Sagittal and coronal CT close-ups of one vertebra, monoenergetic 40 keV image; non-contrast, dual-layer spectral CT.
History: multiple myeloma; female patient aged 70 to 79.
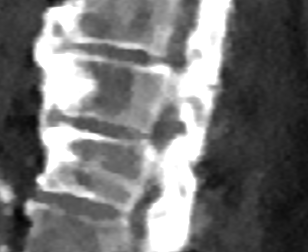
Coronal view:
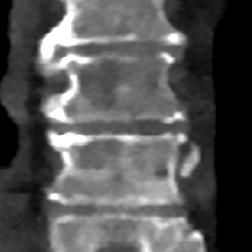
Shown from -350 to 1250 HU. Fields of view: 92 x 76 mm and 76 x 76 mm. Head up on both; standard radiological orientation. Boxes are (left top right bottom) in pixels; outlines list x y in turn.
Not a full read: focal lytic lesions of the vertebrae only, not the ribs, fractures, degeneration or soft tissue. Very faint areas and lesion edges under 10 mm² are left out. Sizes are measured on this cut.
Region: thoracic spine.
The pictures are centered on T9. Also in view: T8, T10 and T11.
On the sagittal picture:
[{"label": "osteolytic lesion", "size": "1.0 x 0.6 cm", "location": "outline (84 15 101 18 112 28 109 35 105 38 96 38 87 33 85 30 88 24 82 21)"},
{"label": "osteolytic lesion", "size": "partly shown", "location": "outline (136 0 148 0 152 4 149 27 142 32 129 32)"},
{"label": "osteolytic lesion", "size": "1.6 x 1.2 cm", "location": "outline (91 61 97 62 100 67 107 65 112 72 124 68 130 71 130 90 122 106 99 106 95 103 95 99 101 94 102 83 95 77 94 68 89 63)"},
{"label": "osteolytic lesion", "size": "0.7 x 0.4 cm", "location": "(76 171 94 186)"}]
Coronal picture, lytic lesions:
[{"label": "osteolytic lesion", "size": "1.5 x 1.3 cm", "location": "outline (104 58 120 67 123 74 121 81 112 90 116 95 110 106 94 102 80 91 80 71 100 64)"}]
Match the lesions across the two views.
The lesion at (89 61 132 106) (sagittal) is the one at (80 58 123 106) (coronal): 13 mm front to back, 13 mm side to side, 14 mm tall.